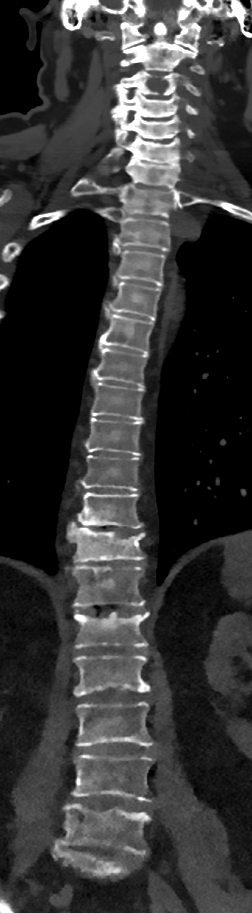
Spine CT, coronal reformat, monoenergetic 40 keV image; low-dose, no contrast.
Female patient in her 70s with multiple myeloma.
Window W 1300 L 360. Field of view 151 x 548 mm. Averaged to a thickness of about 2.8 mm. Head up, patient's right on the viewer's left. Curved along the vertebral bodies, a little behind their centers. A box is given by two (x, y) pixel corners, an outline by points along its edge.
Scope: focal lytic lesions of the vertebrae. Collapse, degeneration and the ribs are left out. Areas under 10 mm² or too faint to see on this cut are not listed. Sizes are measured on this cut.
The image shows C1 to L5.
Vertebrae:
C1: (96, 23)-(222, 52)
C2: (121, 25)-(204, 73)
C3: (116, 71)-(200, 95)
C4: (111, 89)-(197, 117)
C5: (113, 112)-(193, 138)
C6: (116, 131)-(194, 162)
C7: (100, 149)-(180, 187)
T1: (121, 184)-(176, 216)
T2: (119, 218)-(169, 250)
T3: (116, 251)-(165, 285)
T4: (110, 283)-(160, 319)
T5: (100, 314)-(152, 352)
T6: (94, 349)-(146, 385)
T7: (91, 383)-(143, 418)
T8: (85, 419)-(141, 454)
T9: (82, 456)-(138, 489)
T10: (78, 493)-(141, 528)
T11: (74, 528)-(144, 560)
T12: (72, 566)-(144, 605)
L1: (74, 613)-(148, 647)
L2: (74, 656)-(149, 695)
L3: (76, 703)-(152, 745)
L4: (72, 755)-(152, 801)
L5: (60, 805)-(149, 854)
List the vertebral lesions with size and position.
Focal lytic lesion, 13 x 9 mm, at (147, 78)-(168, 94). 11 x 5 mm focal lytic lesion, at (107, 333)-(125, 341). Focal lytic lesion, 5 x 3 mm, at (96, 424)-(101, 431).
Total: three focal lytic lesions. Largest: 13 x 9 mm.